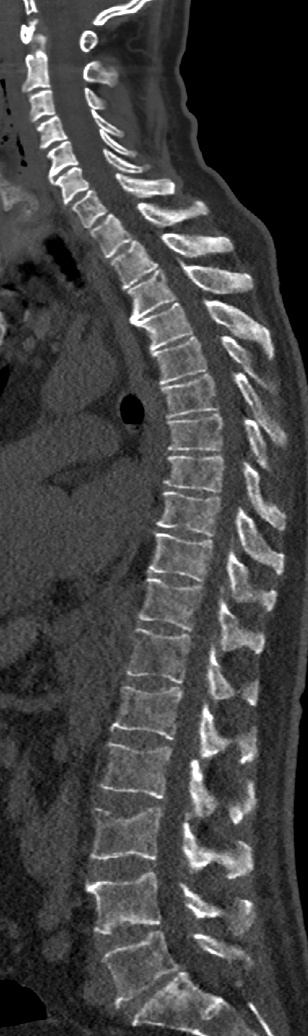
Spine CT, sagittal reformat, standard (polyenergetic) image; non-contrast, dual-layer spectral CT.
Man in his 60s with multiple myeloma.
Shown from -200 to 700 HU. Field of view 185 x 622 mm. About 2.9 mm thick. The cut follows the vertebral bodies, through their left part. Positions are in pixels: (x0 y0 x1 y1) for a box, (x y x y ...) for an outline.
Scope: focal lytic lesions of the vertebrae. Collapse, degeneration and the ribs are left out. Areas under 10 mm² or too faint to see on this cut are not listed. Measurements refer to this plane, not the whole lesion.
Vertebrae in view: C1 to L5.
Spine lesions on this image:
9 mm focal osteolytic lesion, at (78 204 89 217). Focal osteolytic lesion, 6 mm, at (97 234 102 242). 6 mm focal osteolytic lesion, at (119 264 124 272). Focal osteolytic lesion, 9 mm, at (143 294 155 305). 11 mm focal osteolytic lesion, at (169 351 186 358). 6 mm focal osteolytic lesion, at (187 345 194 353). 9 mm focal osteolytic lesion, at (185 396 197 408). Focal osteolytic lesion, 8 mm, at (201 382 208 394). 10 mm focal osteolytic lesion, at (182 435 197 447). Focal osteolytic lesion, 11 mm, at (199 421 216 433). Focal osteolytic lesion, 7 mm, at (183 475 190 485). 11 mm focal osteolytic lesion, at (170 510 185 523). 9 mm focal osteolytic lesion, at (157 556 167 568). Focal osteolytic lesion, 4 mm, at (166 541 170 547). Focal osteolytic lesion, 19 mm, at (143 647 161 674). 4 mm focal osteolytic lesion, at (129 699 133 705). 7 mm focal osteolytic lesion, at (110 777 118 786). 9 mm focal osteolytic lesion, at (103 826 116 837). Focal osteolytic lesion, 7 mm, at (147 842 153 852). Focal osteolytic lesion, 20 mm, at (104 885 134 899). Focal osteolytic lesion, 13 mm, seen as 3 separate areas, of which the first was measured, (113 950 133 965), (136 938 160 951) and (161 953 172 968).
Total: 21 focal osteolytic lesions.